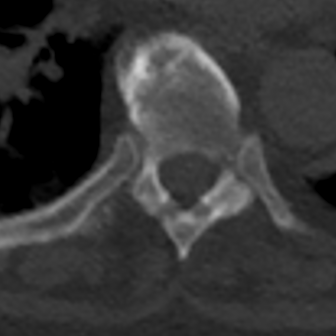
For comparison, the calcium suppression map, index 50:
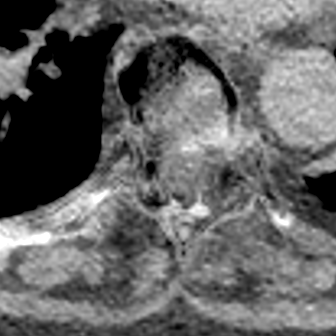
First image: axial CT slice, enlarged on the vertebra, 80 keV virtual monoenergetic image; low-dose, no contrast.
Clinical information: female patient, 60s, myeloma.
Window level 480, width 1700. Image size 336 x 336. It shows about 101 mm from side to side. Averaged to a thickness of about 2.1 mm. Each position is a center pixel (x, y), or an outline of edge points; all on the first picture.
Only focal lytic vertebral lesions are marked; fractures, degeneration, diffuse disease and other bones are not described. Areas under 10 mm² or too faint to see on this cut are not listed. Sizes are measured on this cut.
The slice lies in the thoracic spine.
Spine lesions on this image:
No lytic lesion is recorded on this cut.